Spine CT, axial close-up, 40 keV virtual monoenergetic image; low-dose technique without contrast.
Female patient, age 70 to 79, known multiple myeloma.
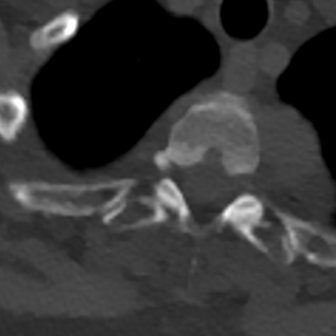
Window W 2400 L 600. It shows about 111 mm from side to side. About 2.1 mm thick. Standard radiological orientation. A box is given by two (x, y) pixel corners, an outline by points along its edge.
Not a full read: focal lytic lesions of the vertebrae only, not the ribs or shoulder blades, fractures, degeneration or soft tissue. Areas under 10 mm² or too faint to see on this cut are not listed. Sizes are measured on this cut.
The slice lies in the thoracic spine.
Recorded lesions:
No lytic lesion was outlined on this cut.